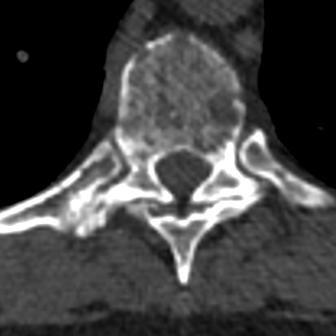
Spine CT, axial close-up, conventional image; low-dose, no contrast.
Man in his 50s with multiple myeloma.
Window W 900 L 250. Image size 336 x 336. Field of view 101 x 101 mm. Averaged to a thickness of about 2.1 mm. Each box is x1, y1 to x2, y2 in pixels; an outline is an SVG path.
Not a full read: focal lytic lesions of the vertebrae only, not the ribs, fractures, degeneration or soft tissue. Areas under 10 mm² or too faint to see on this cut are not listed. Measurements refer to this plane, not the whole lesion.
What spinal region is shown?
The slice lies in the thoracic spine.
The slice cuts parts of T10 and T11.
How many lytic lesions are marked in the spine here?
Two lytic lesions.
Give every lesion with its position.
- Lytic lesion, 12 mm, at x1=158 y1=93 x2=180 y2=128.
- Lytic lesion, 18 mm, at x1=205 y1=93 x2=238 y2=148.